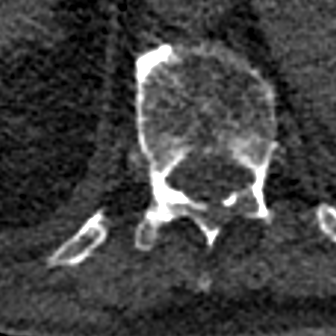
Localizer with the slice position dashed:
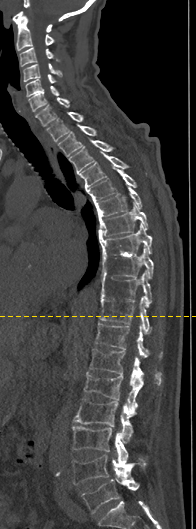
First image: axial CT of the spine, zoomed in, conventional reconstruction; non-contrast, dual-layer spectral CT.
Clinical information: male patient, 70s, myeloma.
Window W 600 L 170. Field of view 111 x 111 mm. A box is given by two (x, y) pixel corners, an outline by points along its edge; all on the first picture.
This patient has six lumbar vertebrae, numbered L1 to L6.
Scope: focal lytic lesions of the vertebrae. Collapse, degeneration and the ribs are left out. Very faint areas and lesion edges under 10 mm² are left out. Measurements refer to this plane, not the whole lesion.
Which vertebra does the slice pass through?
The slice passes through T11.
The vertebra's cross-section is at (135, 44)-(276, 287).
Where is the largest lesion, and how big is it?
16 mm lytic lesion, outline (235, 70) (247, 74) (253, 81) (239, 97) (241, 115) (237, 119) (233, 118) (233, 113) (221, 103) (216, 93) (216, 89) (221, 86) (220, 79).
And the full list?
- 11 mm lytic lesion, at (198, 115)-(214, 146).
- 16 mm lytic lesion, outline (235, 70) (247, 74) (253, 81) (239, 97) (241, 115) (237, 119) (233, 118) (233, 113) (221, 103) (216, 93) (216, 89) (221, 86) (220, 79).